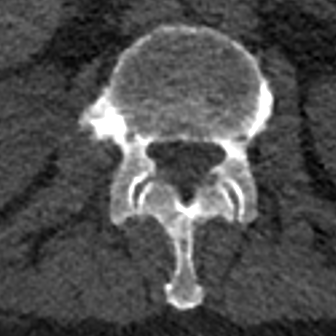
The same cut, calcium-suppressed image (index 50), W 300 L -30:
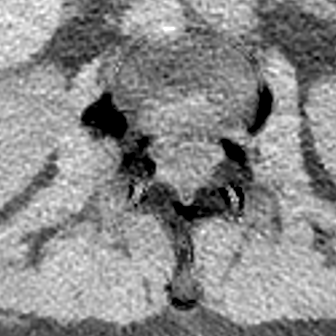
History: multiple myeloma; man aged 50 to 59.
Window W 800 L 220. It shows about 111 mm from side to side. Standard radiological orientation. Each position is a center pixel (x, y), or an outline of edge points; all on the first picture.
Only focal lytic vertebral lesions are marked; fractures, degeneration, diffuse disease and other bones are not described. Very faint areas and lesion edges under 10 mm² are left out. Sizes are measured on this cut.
Top picture: transverse CT image centered on the spine, standard (polyenergetic) image; unenhanced low-dose dual-energy scan.
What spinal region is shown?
Region: lumbar spine.
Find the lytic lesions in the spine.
No focal lytic lesion is marked on this image.